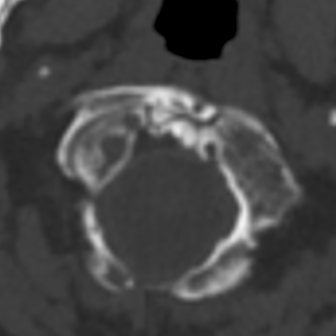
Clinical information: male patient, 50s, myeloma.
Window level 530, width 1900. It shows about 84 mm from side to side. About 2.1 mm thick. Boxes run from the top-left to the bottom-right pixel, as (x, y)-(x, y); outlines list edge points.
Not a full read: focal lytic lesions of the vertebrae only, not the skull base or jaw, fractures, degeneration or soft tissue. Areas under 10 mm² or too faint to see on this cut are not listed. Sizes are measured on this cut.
Spine CT, axial close-up, standard (polyenergetic) image; low-dose technique without contrast.
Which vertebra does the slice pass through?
Levels in the slice: C1 and C2.
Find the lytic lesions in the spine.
No lytic lesion is recorded on this cut.